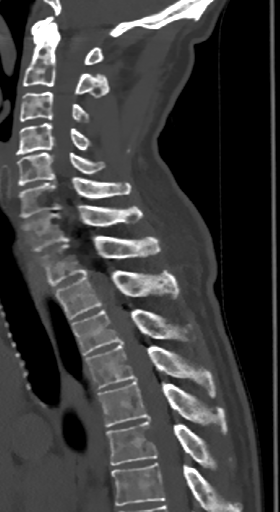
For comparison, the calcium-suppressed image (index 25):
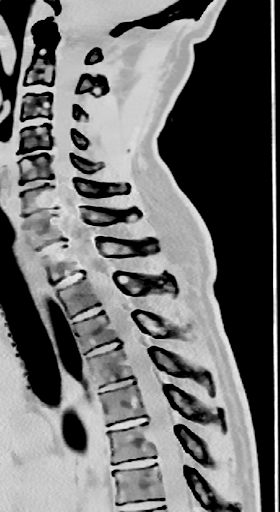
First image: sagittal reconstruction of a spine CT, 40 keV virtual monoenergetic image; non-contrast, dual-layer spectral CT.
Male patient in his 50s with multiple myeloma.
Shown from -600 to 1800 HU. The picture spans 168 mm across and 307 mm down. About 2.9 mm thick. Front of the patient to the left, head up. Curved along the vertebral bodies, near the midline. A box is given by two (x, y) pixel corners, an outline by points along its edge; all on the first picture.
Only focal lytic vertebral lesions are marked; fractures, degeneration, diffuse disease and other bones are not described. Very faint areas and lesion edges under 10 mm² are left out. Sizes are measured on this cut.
The image shows C1 to T8.
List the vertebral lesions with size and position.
Osteolytic lesion, 1.5 x 0.9 cm, at (36, 59)-(52, 81). Osteolytic lesion, 0.5 x 0.3 cm, at (37, 128)-(42, 133). 1.3 x 0.7 cm osteolytic lesion, at (21, 159)-(36, 178). Osteolytic lesion, 1.6 x 1.0 cm, at (32, 190)-(54, 209). Osteolytic lesion, 0.6 x 0.5 cm, at (27, 229)-(36, 236). Osteolytic lesion, 0.6 x 0.3 cm, at (42, 234)-(51, 239). Osteolytic lesion, 0.9 x 0.5 cm, at (50, 218)-(62, 228). 0.4 x 0.3 cm osteolytic lesion, at (64, 249)-(69, 255). Osteolytic lesion, 0.5 x 0.4 cm, at (89, 337)-(95, 344). 0.7 x 0.3 cm osteolytic lesion, at (96, 375)-(104, 383). 0.7 x 0.3 cm osteolytic lesion, at (131, 396)-(136, 407). Osteolytic lesion, 0.5 x 0.3 cm, at (125, 435)-(132, 440). Osteolytic lesion, 1.4 x 0.7 cm, at (135, 426)-(153, 440).
Total: 13 osteolytic lesions.